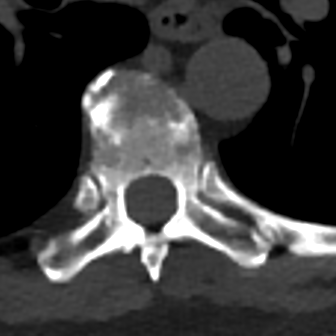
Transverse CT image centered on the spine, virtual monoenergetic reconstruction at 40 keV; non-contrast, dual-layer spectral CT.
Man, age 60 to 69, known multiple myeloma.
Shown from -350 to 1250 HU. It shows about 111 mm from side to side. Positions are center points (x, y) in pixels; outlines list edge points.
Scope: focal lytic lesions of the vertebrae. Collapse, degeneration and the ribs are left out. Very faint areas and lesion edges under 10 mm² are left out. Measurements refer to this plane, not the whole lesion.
Region: thoracic spine.
Levels in the slice: T6 and T7.
Lesions:
No focal lytic lesion is marked on this image.